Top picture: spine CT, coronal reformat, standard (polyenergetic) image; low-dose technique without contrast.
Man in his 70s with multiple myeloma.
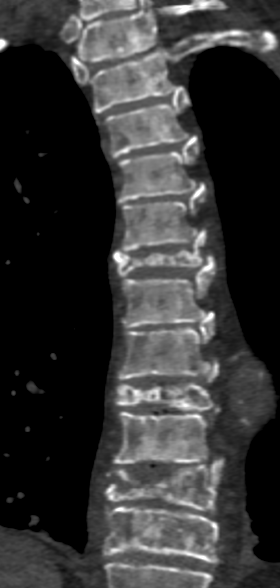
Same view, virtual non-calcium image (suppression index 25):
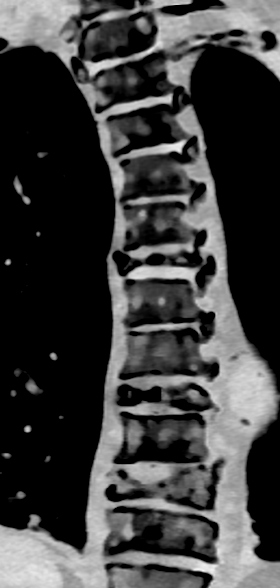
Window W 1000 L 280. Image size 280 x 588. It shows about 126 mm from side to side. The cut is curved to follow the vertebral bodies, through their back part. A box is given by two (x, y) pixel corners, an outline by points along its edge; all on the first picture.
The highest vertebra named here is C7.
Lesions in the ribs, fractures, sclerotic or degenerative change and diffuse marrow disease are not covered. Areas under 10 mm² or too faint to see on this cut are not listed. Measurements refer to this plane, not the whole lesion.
The image shows C7 to L1.
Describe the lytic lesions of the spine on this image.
Lytic lesion, 0.5 x 0.3 cm, at (137, 19)-(144, 28).
Lytic lesion, 0.6 x 0.4 cm, at (117, 137)-(128, 148).
Lytic lesion, 0.5 x 0.3 cm, at (138, 210)-(145, 220).
Lytic lesion, 0.7 x 0.5 cm, at (133, 336)-(146, 347).
Lytic lesion, 0.5 x 0.3 cm, at (186, 390)-(197, 396).
Lytic lesion, 1.2 x 0.6 cm, at (128, 420)-(140, 445); about 110 HU inside.
Lytic lesion, 0.9 x 0.6 cm, at (113, 476)-(129, 492).
Lytic lesion, 1.0 x 0.5 cm, at (195, 473)-(205, 494).
Lytic lesion, 1.1 x 0.4 cm, at (122, 514)-(131, 537).
Lytic lesion, 1.1 x 0.6 cm, at (189, 524)-(203, 545).